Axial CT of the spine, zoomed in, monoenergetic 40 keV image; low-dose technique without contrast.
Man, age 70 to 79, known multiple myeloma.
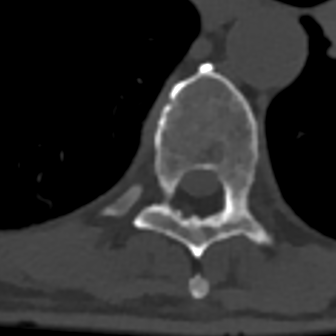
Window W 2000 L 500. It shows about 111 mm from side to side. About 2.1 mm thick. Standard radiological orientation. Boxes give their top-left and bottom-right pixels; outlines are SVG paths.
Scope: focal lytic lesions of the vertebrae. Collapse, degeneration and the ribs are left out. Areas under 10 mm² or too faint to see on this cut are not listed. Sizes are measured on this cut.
Region: thoracic spine.
The vertebra's cross-section is at x1=135 y1=64 x2=268 y2=254.
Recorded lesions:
No focal lytic lesion is marked on this image.